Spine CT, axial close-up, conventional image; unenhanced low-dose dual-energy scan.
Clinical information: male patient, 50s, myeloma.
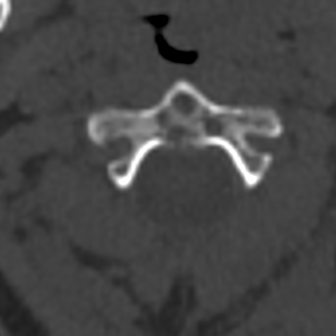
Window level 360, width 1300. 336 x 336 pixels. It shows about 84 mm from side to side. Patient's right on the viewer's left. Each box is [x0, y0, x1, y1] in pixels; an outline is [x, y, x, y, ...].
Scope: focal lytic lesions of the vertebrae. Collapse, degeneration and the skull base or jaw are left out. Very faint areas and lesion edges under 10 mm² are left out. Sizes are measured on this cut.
The slice passes through C2.
The vertebra's cross-section is at [85, 82, 283, 187].
Spine lesions on this image:
| Finding | Size | Location |
|---|---|---|
| focal lytic lesion | 9 x 5 mm | seen as 2 separate areas, of which the first was measured, outline [160, 114, 167, 116, 169, 125, 178, 125, 185, 131, 177, 146, 167, 138, 166, 130, 159, 122] and [203, 117, 220, 132] |
| focal lytic lesion | 5 x 4 mm | [175, 94, 193, 113] |